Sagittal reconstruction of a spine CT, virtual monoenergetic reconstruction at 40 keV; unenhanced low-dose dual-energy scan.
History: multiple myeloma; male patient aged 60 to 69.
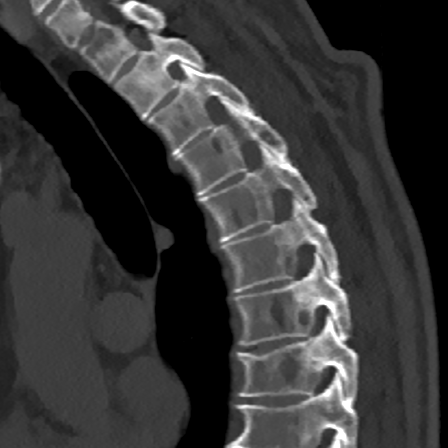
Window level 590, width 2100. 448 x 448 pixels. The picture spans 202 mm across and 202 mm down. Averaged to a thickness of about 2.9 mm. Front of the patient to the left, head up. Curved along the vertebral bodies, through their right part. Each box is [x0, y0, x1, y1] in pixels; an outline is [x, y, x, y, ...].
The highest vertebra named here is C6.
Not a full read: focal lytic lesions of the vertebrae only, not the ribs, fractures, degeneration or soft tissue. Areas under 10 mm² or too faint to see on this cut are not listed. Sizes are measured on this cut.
Vertebrae in view: C6 to T9.
Spine lesions on this image:
- Lytic lesion, 1.6 x 0.7 cm, outline [100, 28, 111, 30, 113, 36, 105, 38, 102, 45, 94, 51, 93, 58, 91, 58, 86, 53, 86, 50, 92, 46, 99, 36, 103, 35, 99, 30].
- Lytic lesion, 0.5 x 0.3 cm, at [180, 117, 189, 126].
- Lytic lesion, 0.8 x 0.4 cm, at [212, 138, 221, 152].
- Lytic lesion, 0.9 x 0.3 cm, at [232, 209, 241, 227].
- Lytic lesion, 0.6 x 0.4 cm, at [245, 207, 256, 218].
- Lytic lesion, 0.5 x 0.3 cm, at [285, 257, 291, 266].
- Lytic lesion, 1.8 x 0.6 cm, outline [276, 294, 280, 296, 279, 301, 285, 319, 286, 332, 279, 328, 270, 311, 273, 305, 272, 299].
- Lytic lesion, 0.7 x 0.4 cm, at [299, 310, 308, 325].
- Lytic lesion, 1.5 x 0.9 cm, at [278, 352, 300, 383].